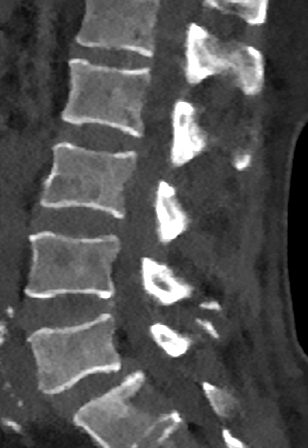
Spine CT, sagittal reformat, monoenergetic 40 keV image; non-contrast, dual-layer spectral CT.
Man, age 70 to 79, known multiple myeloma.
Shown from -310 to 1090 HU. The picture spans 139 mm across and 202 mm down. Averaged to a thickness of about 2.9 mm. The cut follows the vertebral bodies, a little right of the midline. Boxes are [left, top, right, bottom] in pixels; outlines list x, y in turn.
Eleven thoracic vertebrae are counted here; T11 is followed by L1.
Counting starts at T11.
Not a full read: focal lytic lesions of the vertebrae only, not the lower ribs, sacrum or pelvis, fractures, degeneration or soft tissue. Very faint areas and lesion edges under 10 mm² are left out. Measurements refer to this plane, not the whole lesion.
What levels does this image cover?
Vertebrae in view: T11 to L5.
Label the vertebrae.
T11: [205, 0, 265, 23]
L1: [77, 0, 261, 91]
L2: [62, 59, 248, 167]
L3: [40, 143, 185, 239]
L4: [25, 231, 218, 308]
L5: [28, 314, 214, 392]
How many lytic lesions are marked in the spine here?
No lytic lesion is recorded on this cut.